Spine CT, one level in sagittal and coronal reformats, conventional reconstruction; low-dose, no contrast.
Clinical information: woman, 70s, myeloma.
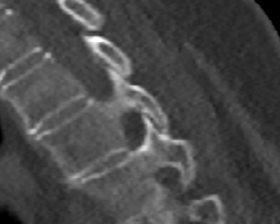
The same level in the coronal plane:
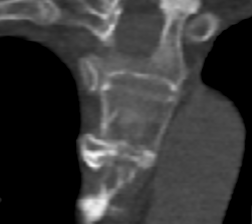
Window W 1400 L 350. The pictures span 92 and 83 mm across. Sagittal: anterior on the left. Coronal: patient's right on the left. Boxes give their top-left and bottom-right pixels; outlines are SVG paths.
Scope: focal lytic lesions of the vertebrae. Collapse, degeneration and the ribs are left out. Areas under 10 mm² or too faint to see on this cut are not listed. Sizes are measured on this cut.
Region: thoracic spine.
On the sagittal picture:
4 mm osteolytic lesion, at x1=64 y1=145 x2=75 y2=155.
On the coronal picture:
6 mm osteolytic lesion, at x1=145 y1=123 x2=159 y2=133.
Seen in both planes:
Sagittal x1=64 y1=145 x2=75 y2=155 matches coronal x1=145 y1=123 x2=159 y2=133; AP 4 mm, transverse 5 mm, craniocaudal 3 mm.